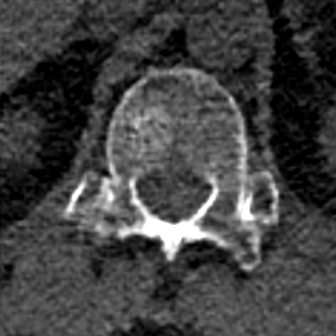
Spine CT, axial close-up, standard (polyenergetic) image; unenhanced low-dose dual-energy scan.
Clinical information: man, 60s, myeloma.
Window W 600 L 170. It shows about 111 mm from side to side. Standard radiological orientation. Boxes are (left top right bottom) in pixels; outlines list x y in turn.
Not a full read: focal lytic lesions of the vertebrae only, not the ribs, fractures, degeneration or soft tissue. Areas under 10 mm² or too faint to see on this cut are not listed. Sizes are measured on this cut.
Thoracic spine.
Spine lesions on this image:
[{"label": "focal osteolytic lesion", "size": "12 x 5 mm", "location": "(144 77 177 92)"}]